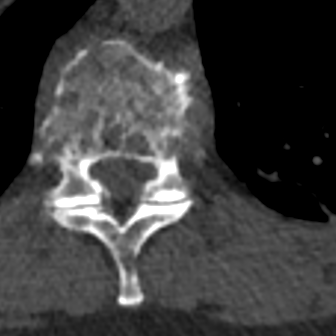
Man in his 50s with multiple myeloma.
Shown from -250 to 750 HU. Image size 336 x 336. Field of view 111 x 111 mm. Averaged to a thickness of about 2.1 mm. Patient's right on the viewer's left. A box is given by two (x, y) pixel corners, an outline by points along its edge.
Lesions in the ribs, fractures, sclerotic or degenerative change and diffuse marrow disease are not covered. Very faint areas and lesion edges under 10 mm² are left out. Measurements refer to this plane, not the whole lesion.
Axial CT of the spine, zoomed in, conventional image; low-dose technique without contrast.
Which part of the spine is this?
Region: thoracic spine.
The vertebra's cross-section is at (43, 38)-(192, 206).
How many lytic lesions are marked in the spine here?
Five lytic lesions.
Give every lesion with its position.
5 by 3 mm lytic lesion, at (50, 142)-(62, 152).
7 by 5 mm lytic lesion, at (58, 91)-(77, 105).
14 by 5 mm lytic lesion, at (81, 109)-(98, 149).
17 by 10 mm lytic lesion, outline (91, 44) (102, 46) (99, 56) (101, 59) (118, 61) (132, 56) (136, 63) (130, 70) (130, 77) (120, 78) (116, 71) (104, 76) (93, 75) (87, 62).
8 by 6 mm lytic lesion, in 2 parts (size of the first), (102, 125)-(121, 149) and (125, 137)-(148, 153).